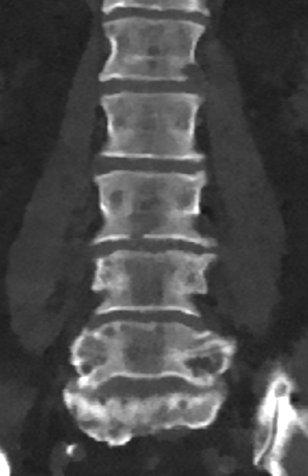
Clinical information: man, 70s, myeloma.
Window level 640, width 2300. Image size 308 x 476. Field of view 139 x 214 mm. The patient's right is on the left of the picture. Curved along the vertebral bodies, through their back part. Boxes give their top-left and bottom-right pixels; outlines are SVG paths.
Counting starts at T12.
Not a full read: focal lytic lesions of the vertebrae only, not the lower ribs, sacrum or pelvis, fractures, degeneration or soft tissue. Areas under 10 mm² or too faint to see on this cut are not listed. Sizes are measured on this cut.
Coronal reconstruction of a spine CT, 40 keV virtual monoenergetic image; unenhanced low-dose dual-energy scan.
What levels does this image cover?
Vertebrae in view: T12 to L5.
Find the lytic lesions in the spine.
- 0.8 x 0.6 cm focal osteolytic lesion, at x1=181 y1=65 x2=195 y2=78.
- 0.7 x 0.5 cm focal osteolytic lesion, at x1=112 y1=192 x2=122 y2=206.
- 0.4 x 0.3 cm focal osteolytic lesion, at x1=105 y1=327 x2=114 y2=334.